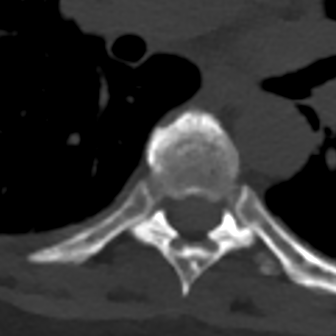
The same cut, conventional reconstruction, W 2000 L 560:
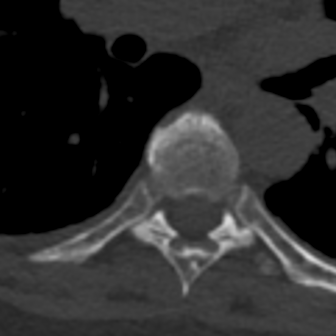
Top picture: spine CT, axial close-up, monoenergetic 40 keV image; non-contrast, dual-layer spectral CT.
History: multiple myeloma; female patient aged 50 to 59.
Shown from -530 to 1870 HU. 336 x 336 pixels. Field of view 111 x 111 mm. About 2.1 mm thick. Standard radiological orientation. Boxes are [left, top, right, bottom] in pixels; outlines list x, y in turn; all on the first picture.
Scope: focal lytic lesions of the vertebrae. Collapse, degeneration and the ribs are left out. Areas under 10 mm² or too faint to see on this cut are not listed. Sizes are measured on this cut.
The slice lies in the thoracic spine.
Vertebra: [139, 111, 238, 293].
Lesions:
No focal lytic lesion is marked on this image.